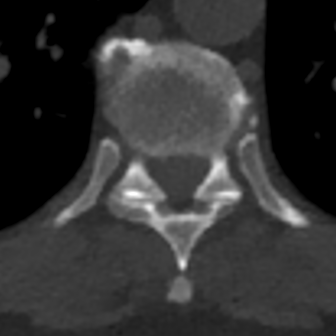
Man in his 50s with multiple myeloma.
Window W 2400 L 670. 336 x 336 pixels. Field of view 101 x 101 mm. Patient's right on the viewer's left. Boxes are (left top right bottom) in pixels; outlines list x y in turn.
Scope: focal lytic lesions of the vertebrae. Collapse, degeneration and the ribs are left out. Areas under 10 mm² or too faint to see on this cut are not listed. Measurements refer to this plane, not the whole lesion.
Axial CT slice, enlarged on the vertebra, monoenergetic 40 keV image; unenhanced low-dose dual-energy scan.
The slice lies in the thoracic spine.
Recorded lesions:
No lytic lesion was outlined on this cut.